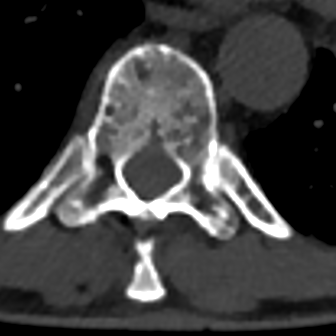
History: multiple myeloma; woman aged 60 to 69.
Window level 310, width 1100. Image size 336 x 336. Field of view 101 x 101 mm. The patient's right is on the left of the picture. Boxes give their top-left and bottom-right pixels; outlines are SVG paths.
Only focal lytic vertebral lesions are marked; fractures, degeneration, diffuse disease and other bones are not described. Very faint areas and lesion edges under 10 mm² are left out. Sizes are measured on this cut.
Transverse CT image centered on the spine, monoenergetic 40 keV image; low-dose, no contrast.
Thoracic spine.
Levels in the slice: T9 and T10.
T10 lies at x1=57 y1=45 x2=238 y2=238.
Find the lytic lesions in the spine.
[{"label": "focal lytic lesion", "size": "23 mm", "location": "outline M103 123L117 130L115 135L109 136L111 176L114 182L95 200L92 193L102 175L99 148L95 139Z"},
{"label": "focal lytic lesion", "size": "8 mm", "location": "x1=135 y1=58 x2=153 y2=83"},
{"label": "focal lytic lesion", "size": "18 mm", "location": "x1=167 y1=100 x2=211 y2=161"}]